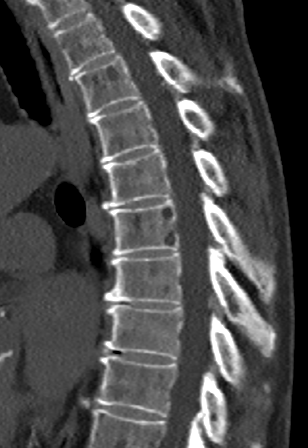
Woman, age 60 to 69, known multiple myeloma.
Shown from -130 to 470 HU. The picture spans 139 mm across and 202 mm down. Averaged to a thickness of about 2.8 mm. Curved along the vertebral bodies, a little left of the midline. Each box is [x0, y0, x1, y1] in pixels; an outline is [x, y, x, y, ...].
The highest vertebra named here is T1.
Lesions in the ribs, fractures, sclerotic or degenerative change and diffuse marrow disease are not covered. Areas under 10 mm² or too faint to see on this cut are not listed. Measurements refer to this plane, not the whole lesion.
Sagittal CT reformat of the spine, 120 keV virtual monoenergetic image; non-contrast, dual-layer spectral CT.
The image shows T1 to T10.
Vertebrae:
T1: [25, 0, 87, 27]; T2: [54, 3, 161, 74]; T3: [71, 52, 240, 117]; T4: [90, 100, 213, 161]; T5: [102, 149, 226, 208]; T6: [110, 194, 274, 301]; T7: [105, 248, 274, 357]; T8: [105, 305, 241, 383]; T9: [98, 356, 259, 447]; T10: [88, 409, 205, 447]
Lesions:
Lytic lesion, partly visible, at [42, 0, 58, 11]. 7 by 5 mm lytic lesion, at [106, 66, 118, 79]. Lytic lesion, 7 by 3 mm, at [133, 213, 140, 228]. Lytic lesion, 6 by 4 mm, at [163, 207, 172, 218]. Lytic lesion, 6 by 4 mm, at [165, 232, 174, 245]. Partly visible lytic lesion, at [115, 439, 125, 447].
Summary: six lytic lesions.